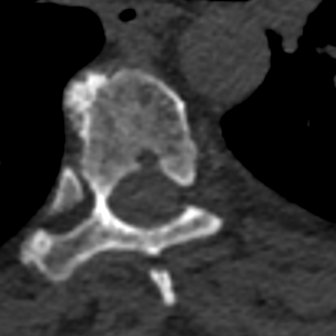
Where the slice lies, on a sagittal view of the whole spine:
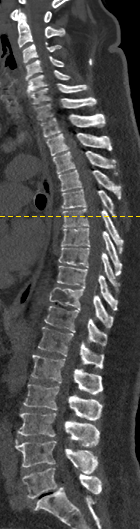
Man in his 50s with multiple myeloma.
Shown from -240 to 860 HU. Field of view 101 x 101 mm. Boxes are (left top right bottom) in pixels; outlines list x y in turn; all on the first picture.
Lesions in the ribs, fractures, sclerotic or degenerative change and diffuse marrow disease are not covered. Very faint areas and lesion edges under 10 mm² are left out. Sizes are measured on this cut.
First image: axial CT of the spine, zoomed in, conventional image; unenhanced low-dose dual-energy scan.
Levels in the slice: T5 and T6.
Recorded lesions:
[{"label": "osteolytic lesion", "size": "6 x 4 mm", "location": "(138 85 150 103)"},
{"label": "osteolytic lesion", "size": "6 x 4 mm", "location": "(138 150 156 165)"},
{"label": "osteolytic lesion", "size": "6 x 4 mm", "location": "(158 106 176 120)"}]